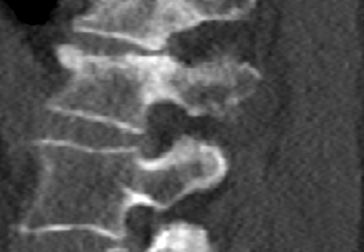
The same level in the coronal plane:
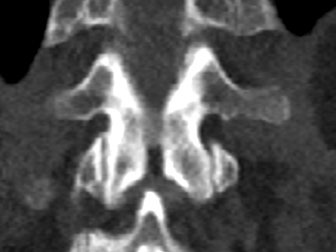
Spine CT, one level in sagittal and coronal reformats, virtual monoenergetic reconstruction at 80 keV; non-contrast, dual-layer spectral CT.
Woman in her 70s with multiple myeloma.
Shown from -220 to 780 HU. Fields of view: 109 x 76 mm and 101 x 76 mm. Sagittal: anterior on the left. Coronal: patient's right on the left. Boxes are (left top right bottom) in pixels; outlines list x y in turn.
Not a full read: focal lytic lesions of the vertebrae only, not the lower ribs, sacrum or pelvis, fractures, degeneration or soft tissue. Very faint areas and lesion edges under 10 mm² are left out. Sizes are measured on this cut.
Thoracic and lumbar spine.
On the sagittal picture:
11 by 6 mm focal lytic lesion, at (197 86 230 106).
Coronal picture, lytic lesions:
Partly visible focal lytic lesion, at (197 0 224 16). Focal lytic lesion, 8 by 5 mm, at (74 94 99 111).
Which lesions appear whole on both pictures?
The lesion at (197 86 230 106) (sagittal) is the one at (74 94 99 111) (coronal): 10 mm front to back, 8 mm side to side, 6 mm tall.